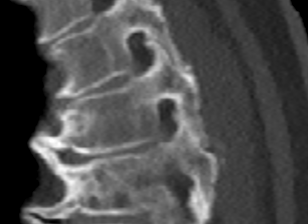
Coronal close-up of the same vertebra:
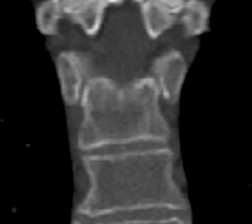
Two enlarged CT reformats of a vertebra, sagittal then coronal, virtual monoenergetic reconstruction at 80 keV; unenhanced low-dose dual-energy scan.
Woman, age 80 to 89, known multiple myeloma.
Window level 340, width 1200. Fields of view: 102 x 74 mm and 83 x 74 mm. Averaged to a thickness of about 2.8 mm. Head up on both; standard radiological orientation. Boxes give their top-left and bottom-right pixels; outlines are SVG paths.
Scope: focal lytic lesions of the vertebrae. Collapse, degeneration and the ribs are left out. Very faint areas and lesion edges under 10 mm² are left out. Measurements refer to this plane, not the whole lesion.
Thoracic spine.
The pictures are centered on T7. Neighbors in view: T5, T6, T8 and T9.
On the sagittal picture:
No lytic lesion is recorded on this cut.
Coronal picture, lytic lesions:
No lytic lesion is recorded on this cut.